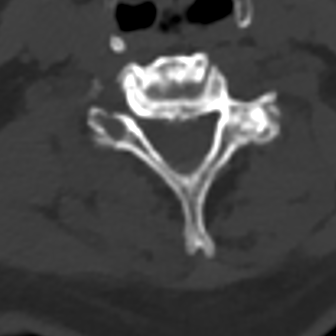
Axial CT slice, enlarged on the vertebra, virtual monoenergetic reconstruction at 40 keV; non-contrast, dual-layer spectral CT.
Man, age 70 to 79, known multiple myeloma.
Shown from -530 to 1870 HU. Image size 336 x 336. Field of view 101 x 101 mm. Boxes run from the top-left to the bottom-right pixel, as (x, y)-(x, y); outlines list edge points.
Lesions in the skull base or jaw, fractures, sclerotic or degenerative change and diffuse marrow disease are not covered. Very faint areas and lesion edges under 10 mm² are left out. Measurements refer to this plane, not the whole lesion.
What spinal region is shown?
Cervical spine.
The slice cuts parts of C5 and C6.
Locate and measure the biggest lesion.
5 x 3 mm focal osteolytic lesion, at (104, 119)-(118, 130).